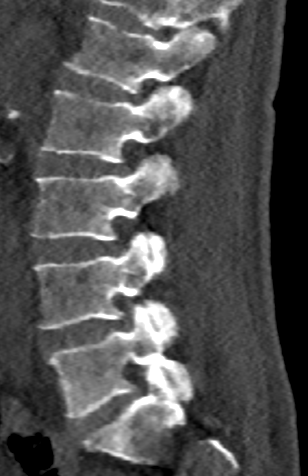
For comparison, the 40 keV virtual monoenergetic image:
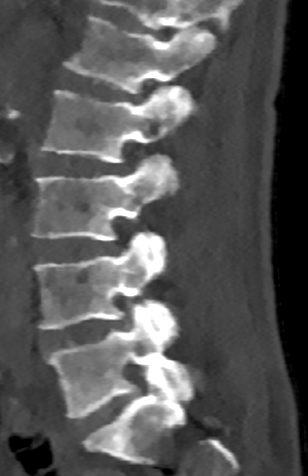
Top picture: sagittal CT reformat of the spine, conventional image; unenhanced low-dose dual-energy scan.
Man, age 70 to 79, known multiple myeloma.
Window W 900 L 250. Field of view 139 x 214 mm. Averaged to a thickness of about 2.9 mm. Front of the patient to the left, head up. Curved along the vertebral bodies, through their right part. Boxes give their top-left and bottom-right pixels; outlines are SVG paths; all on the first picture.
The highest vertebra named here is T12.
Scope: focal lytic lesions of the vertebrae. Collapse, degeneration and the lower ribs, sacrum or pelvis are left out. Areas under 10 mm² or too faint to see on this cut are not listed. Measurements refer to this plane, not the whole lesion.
Vertebrae in view: T12 to L5.
Lesions:
| Finding | Size | Location |
|---|---|---|
| focal osteolytic lesion | partly shown | x1=131 y1=0 x2=164 y2=11 |
| focal osteolytic lesion | 8 x 5 mm | x1=146 y1=121 x2=159 y2=133 |
| focal osteolytic lesion | 8 x 5 mm | x1=74 y1=200 x2=88 y2=212 |
| focal osteolytic lesion | 17 x 8 mm | in 2 parts (size of the first), outline M50 269L55 271L52 285L65 287L73 293L63 304L61 303V298L59 296L52 294L53 286H46V278Z and x1=76 y1=270 x2=88 y2=282 |